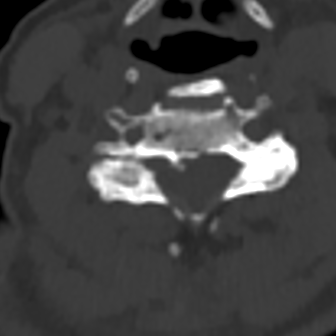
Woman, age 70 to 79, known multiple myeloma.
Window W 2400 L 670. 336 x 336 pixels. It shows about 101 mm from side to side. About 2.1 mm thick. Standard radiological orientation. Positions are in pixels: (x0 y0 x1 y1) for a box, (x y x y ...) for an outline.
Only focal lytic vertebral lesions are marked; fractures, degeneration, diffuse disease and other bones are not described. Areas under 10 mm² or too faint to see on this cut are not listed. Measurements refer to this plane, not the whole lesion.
Transverse CT image centered on the spine, virtual monoenergetic reconstruction at 40 keV; unenhanced low-dose dual-energy scan.
The slice lies in the cervical spine.
The slice cuts parts of C4, C5 and C6.
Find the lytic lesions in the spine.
No lytic lesion was outlined on this cut.